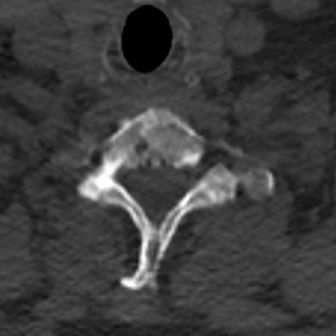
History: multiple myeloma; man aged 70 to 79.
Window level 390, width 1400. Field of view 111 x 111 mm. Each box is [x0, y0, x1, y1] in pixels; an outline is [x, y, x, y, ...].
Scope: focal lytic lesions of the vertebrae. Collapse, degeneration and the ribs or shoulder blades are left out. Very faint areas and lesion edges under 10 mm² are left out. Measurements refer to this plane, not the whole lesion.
Spine CT, axial close-up, standard (polyenergetic) image; non-contrast, dual-layer spectral CT.
Cervical and thoracic spine.
The slice cuts parts of C7 and T1.
Spine lesions on this image:
No focal lytic lesion is marked on this image.